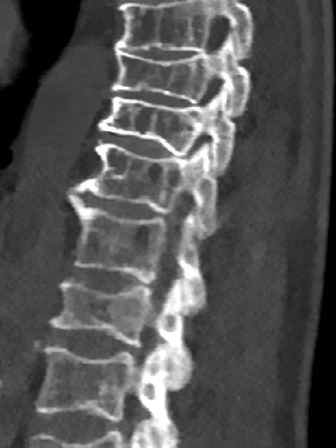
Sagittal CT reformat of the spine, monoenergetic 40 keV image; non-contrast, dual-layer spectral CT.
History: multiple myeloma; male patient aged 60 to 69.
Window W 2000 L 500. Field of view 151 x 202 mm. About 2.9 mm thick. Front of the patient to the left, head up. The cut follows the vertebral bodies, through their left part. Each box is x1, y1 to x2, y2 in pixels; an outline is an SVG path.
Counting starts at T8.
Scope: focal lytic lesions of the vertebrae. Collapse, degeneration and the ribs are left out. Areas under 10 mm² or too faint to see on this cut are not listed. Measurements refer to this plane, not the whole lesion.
Levels shown: T8 to L3.
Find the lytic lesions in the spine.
- Lytic lesion, 27 by 17 mm, seen as 2 separate areas, of which the first was measured, outline M136 7L139 8L140 16L147 10L157 11L154 14L155 17H163L166 14L164 9H171L173 19H179L187 24L184 38L162 42L159 38V28L156 26L153 37L141 44H132L129 41L133 36V29L142 25V20L135 16L134 10Z and x1=192 y1=15 x2=204 y2=42.
- Lytic lesion, 13 by 10 mm, seen as 3 separate areas, of which the first was measured, x1=122 y1=58 x2=150 y2=80, x1=154 y1=67 x2=169 y2=86 and x1=172 y1=75 x2=186 y2=90.
- Lytic lesion, 17 by 11 mm, seen as 3 separate areas, of which the first was measured, outline M158 111L165 113L166 116L163 118V122L167 127L170 125L172 118L177 117L181 125H187L191 128L188 129L184 126L180 130L174 132L172 134L173 137L169 139L162 137L156 128Z, x1=135 y1=107 x2=152 y2=132 and x1=116 y1=113 x2=130 y2=128.
- Lytic lesion, 19 by 7 mm, seen as 5 separate areas, of which the first was measured, x1=103 y1=178 x2=143 y2=196, x1=107 y1=149 x2=127 y2=173, x1=148 y1=163 x2=160 y2=185, x1=168 y1=172 x2=179 y2=185 and x1=131 y1=161 x2=141 y2=169.
- Lytic lesion, 10 by 7 mm, at x1=86 y1=232 x2=100 y2=254.
- Lytic lesion, 12 by 8 mm, at x1=133 y1=225 x2=149 y2=250.
- Lytic lesion, 16 by 8 mm, at x1=76 y1=304 x2=108 y2=321.
- Lytic lesion, 6 by 4 mm, at x1=61 y1=362 x2=73 y2=374.